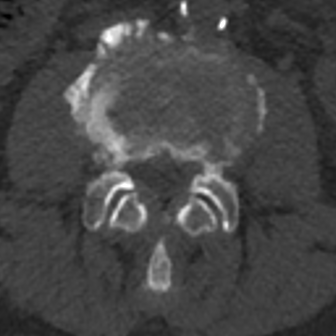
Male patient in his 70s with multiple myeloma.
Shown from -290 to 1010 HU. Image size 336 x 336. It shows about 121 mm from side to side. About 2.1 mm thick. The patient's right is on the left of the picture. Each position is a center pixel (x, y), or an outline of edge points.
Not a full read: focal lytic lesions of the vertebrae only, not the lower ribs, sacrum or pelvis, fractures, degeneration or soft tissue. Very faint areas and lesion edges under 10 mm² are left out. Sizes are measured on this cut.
Axial CT of the spine, zoomed in, conventional image; low-dose technique without contrast.
Lumbar spine.
Levels in the slice: L3 and L4.
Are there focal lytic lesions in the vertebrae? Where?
No lytic lesion is recorded on this cut.